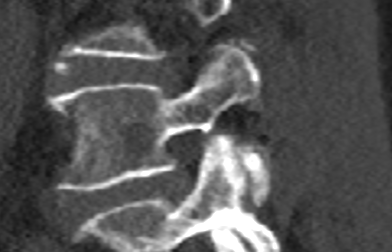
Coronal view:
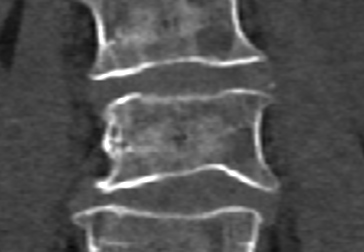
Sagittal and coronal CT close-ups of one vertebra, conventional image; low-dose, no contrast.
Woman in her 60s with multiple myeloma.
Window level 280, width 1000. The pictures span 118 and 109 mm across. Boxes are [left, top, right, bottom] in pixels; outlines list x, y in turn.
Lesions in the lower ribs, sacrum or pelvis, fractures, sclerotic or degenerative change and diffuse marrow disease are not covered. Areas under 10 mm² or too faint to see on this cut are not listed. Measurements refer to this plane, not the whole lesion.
Region: lumbar spine.
Centered on L4. Neighbors in view: L3 and L5.
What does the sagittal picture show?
- 11 x 10 mm focal lytic lesion, at [120, 123, 152, 157]; mean about 40 HU.
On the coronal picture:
- Partly shown focal lytic lesion, at [105, 0, 127, 37]; mean about 60 HU.
- 16 x 10 mm focal lytic lesion, in 2 parts (size of the first), [197, 8, 231, 58] and [188, 0, 208, 7]; mean about 50 HU.
- 11 x 7 mm focal lytic lesion, at [232, 128, 254, 163]; mean about 40 HU.
- 8 x 4 mm focal lytic lesion, at [92, 212, 104, 236].
- Partly shown focal lytic lesion, at [205, 222, 222, 251].
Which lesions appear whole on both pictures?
Sagittal [120, 123, 152, 157] matches coronal [232, 128, 254, 163]; AP 10 mm, transverse 7 mm, craniocaudal 11 mm.